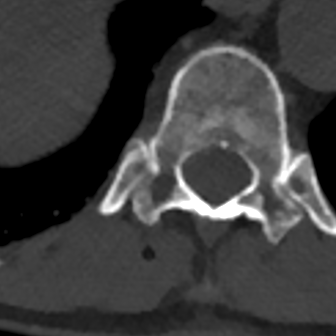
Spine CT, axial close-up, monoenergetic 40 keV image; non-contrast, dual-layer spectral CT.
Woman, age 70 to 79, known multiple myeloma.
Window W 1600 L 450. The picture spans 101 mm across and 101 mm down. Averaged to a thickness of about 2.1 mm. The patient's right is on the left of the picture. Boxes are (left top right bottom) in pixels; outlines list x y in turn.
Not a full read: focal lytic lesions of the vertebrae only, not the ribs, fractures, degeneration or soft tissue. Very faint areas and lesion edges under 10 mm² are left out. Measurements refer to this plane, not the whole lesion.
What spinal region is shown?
Thoracic spine.
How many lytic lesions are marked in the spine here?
One focal osteolytic lesion.
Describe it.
- Focal osteolytic lesion, 16 x 7 mm, at (149 149 176 200).